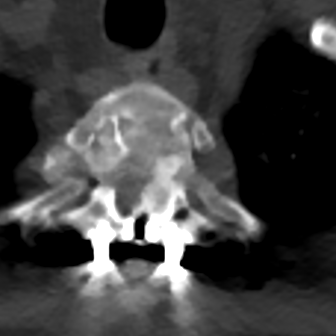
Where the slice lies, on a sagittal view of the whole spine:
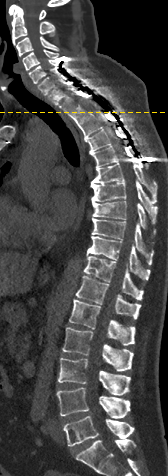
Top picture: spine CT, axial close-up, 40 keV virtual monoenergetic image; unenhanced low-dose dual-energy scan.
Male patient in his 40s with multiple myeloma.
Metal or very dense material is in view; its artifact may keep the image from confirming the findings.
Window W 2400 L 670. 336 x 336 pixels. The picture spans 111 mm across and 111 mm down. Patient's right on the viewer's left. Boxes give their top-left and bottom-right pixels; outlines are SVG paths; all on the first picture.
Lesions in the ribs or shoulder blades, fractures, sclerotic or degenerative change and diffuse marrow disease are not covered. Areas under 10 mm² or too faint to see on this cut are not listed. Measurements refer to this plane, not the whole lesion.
The slice cuts parts of T1, T2 and T3.
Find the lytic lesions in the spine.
No lytic lesion was outlined on this cut.